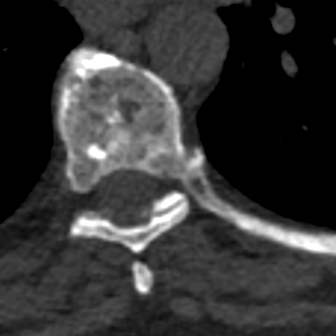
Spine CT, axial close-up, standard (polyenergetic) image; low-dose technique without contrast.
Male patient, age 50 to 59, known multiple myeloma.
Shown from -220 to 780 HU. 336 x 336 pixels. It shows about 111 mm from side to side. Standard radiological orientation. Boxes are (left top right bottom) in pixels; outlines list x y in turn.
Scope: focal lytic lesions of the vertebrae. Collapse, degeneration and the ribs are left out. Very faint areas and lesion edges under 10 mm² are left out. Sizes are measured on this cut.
Thoracic spine.
Levels in the slice: T6, T7 and T8.
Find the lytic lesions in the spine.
[{"label": "osteolytic lesion", "size": "8 mm", "location": "(118 100 139 121)"}]